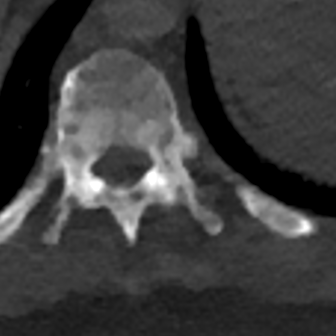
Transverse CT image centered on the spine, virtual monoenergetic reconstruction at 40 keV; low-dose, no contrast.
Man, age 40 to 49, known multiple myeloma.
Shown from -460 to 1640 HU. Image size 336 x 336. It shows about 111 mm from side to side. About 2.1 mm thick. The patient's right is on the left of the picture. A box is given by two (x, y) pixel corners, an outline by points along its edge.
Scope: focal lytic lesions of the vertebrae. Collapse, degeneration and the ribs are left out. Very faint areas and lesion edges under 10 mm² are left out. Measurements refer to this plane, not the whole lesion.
Region: thoracic spine.
The vertebra's cross-section is at (43, 49)-(222, 243).
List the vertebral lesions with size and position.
[{"label": "osteolytic lesion", "size": "0.4 x 0.4 cm", "location": "(76, 99)-(87, 110)"},
{"label": "osteolytic lesion", "size": "2.2 x 0.9 cm", "location": "(79, 55)-(143, 82)"},
{"label": "osteolytic lesion", "size": "0.9 x 0.4 cm", "location": "(159, 126)-(173, 150)"}]